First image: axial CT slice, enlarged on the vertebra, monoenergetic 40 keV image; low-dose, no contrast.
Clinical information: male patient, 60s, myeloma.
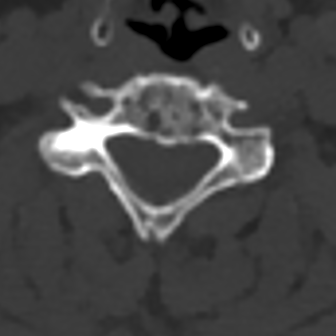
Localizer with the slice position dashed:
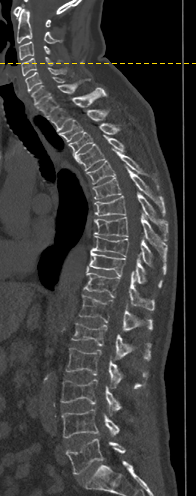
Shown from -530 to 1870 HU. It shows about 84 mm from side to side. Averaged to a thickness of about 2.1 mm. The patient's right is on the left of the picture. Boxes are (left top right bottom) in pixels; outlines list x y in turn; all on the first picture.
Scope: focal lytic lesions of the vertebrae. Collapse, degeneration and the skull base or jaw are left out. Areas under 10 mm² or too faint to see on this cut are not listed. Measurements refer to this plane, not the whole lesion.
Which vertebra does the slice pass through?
This is C4.
The vertebra's cross-section is at (39 73 273 240).
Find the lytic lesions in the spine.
- 13 x 6 mm osteolytic lesion, outline (148 89 148 111 159 114 160 126 171 130 168 135 145 129 149 112 141 109 139 100).